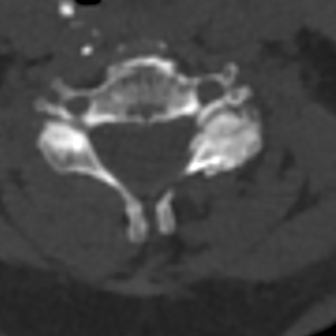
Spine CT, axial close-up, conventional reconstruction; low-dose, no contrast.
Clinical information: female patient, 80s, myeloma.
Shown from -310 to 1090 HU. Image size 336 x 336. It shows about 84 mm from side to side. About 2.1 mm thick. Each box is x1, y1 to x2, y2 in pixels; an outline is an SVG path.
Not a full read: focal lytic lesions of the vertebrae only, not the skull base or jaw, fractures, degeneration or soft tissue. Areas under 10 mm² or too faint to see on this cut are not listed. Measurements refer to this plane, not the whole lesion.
Cervical spine.
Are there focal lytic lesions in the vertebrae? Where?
9 mm osteolytic lesion, at x1=127 y1=104 x2=162 y2=118.